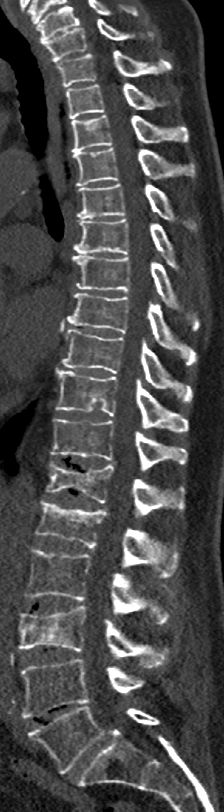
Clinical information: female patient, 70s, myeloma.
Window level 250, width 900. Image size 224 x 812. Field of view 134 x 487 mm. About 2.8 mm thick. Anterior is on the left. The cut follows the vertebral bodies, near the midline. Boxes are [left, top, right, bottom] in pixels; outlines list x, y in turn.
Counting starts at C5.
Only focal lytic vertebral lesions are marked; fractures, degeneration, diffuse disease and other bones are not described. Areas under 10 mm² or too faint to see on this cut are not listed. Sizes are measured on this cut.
Spine CT, sagittal reformat, conventional image; unenhanced low-dose dual-energy scan.
Levels shown: C5 to L5.
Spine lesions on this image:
1.4 x 0.9 cm focal lytic lesion, at [86, 224, 100, 247]. Focal lytic lesion, 0.8 x 0.5 cm, at [72, 354, 82, 363]. 0.7 x 0.5 cm focal lytic lesion, at [75, 336, 83, 345]. 1.3 x 0.7 cm focal lytic lesion, at [64, 377, 75, 396]. Focal lytic lesion, 0.7 x 0.5 cm, seen as 2 separate areas, of which the first was measured, [107, 394, 115, 405] and [109, 381, 113, 389]. Focal lytic lesion, 0.6 x 0.4 cm, at [43, 559, 49, 568]. Focal lytic lesion, 1.4 x 0.8 cm, at [72, 559, 84, 581]. Focal lytic lesion, 2.1 x 1.1 cm, outline [71, 666, 75, 666, 78, 669, 77, 682, 80, 684, 81, 697, 69, 698, 67, 700, 63, 693, 72, 690, 73, 687, 76, 685, 73, 681, 73, 677, 69, 676]. 1.4 x 0.7 cm focal lytic lesion, at [79, 711, 90, 733].
Total: nine focal lytic lesions. Largest: 2.1 x 1.1 cm.